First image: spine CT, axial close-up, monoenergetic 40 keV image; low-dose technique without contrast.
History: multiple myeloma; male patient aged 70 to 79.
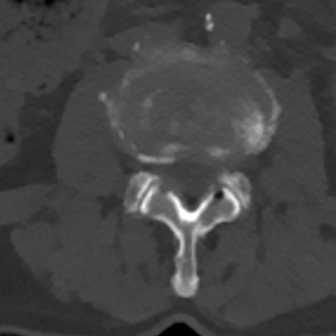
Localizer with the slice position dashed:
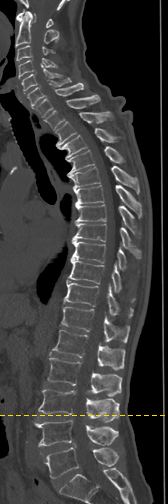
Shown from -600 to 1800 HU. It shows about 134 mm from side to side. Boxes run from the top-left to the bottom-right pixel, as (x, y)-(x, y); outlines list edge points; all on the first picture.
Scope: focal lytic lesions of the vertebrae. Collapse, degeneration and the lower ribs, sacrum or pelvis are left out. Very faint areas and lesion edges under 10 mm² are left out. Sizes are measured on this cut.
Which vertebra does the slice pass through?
Levels in the slice: L3 and L4.
The vertebra's cross-section is at (140, 123)-(262, 296).
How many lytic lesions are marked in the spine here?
No focal lytic lesion is marked on this image.